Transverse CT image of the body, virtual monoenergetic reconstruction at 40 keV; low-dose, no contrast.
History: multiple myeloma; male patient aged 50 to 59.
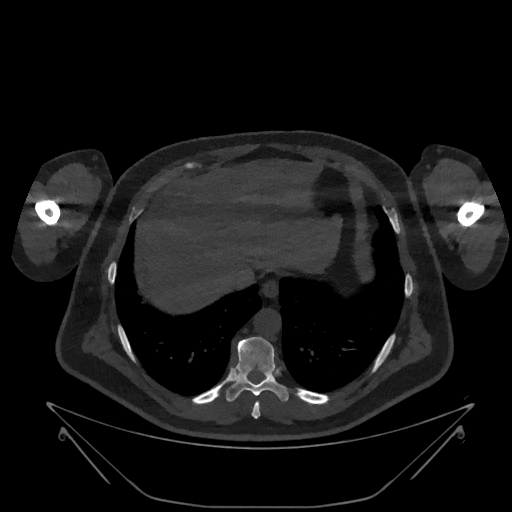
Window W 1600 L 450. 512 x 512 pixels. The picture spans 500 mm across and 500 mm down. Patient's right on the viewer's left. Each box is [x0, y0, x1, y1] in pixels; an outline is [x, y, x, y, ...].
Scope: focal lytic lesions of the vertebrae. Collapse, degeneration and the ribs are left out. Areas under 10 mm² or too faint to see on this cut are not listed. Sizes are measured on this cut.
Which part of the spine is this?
The slice lies in the thoracic spine.
The vertebra's cross-section is at [226, 337, 288, 400].
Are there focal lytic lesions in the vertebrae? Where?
No focal lytic lesion is marked on this image.